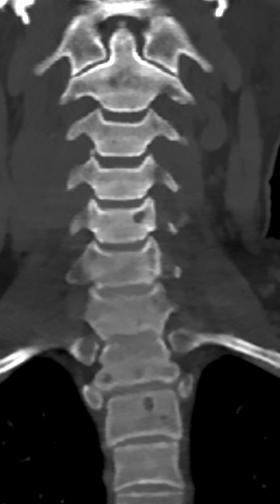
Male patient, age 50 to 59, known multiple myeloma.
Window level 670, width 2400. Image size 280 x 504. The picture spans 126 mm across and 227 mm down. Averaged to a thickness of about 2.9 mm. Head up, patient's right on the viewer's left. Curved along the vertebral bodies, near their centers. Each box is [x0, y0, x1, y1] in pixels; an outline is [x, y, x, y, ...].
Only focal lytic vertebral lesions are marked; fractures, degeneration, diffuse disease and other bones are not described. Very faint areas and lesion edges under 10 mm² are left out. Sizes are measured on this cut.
Spine CT, coronal reformat, virtual monoenergetic reconstruction at 40 keV; unenhanced low-dose dual-energy scan.
The image shows C1 to T4.
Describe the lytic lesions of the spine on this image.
| Finding | Size | Location |
|---|---|---|
| lytic lesion | 6 x 4 mm | [134, 212, 144, 222] |
| lytic lesion | 8 x 3 mm | [151, 298, 165, 311] |
| lytic lesion | 6 x 4 mm | [144, 397, 152, 409] |